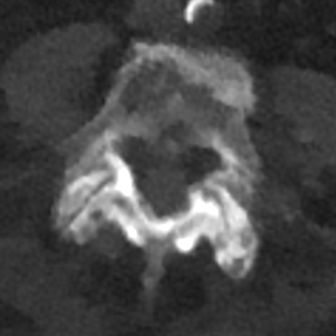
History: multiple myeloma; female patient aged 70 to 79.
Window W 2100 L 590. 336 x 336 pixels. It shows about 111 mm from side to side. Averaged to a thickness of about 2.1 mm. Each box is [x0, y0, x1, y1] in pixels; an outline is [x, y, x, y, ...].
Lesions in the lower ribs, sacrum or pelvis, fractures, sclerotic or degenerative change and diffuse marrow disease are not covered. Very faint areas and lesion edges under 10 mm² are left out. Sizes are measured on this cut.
Axial CT slice, enlarged on the vertebra, monoenergetic 40 keV image; low-dose, no contrast.
Region: lumbar spine.
The slice passes through L5.
The vertebra's cross-section is at [62, 43, 260, 288].
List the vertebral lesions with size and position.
[{"label": "lytic lesion", "size": "0.9 x 0.6 cm", "location": "[160, 122, 185, 141]"}]